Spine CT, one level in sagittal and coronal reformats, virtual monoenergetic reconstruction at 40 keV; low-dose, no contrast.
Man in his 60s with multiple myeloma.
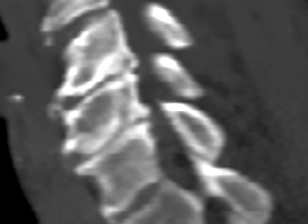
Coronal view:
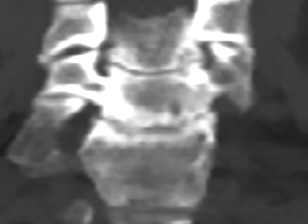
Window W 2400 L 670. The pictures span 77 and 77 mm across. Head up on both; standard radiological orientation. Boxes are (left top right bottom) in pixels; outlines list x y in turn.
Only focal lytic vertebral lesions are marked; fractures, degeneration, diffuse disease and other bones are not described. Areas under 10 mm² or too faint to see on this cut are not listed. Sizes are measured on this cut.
Region: cervical and thoracic spine.
Centered on C6. Neighbors in view: C4, C5, C7 and T1.
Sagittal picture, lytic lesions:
No lytic lesion was outlined on this cut.
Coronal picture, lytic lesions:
- 13 x 4 mm osteolytic lesion, outline (145 169 150 177 178 180 155 186 127 183 132 173).